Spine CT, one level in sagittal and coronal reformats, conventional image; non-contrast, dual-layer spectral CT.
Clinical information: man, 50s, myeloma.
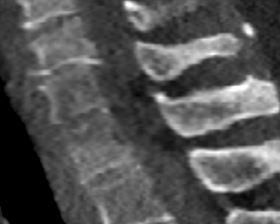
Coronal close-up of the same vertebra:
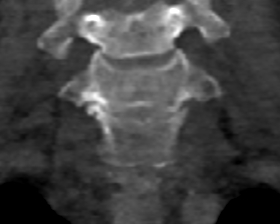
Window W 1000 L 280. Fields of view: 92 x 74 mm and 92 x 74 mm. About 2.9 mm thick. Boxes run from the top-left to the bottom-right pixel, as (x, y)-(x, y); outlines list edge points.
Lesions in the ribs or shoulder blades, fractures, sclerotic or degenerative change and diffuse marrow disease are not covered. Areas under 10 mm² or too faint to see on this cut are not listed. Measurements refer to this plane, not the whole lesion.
Region: cervical and thoracic spine.
The pictures are centered on C7. Neighbors in view: C5, C6, T1, T2 and T3.
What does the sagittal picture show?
No lytic lesion was outlined on this cut.
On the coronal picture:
No lytic lesion is recorded on this cut.